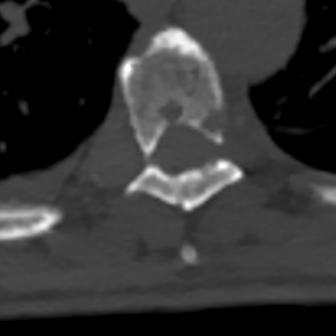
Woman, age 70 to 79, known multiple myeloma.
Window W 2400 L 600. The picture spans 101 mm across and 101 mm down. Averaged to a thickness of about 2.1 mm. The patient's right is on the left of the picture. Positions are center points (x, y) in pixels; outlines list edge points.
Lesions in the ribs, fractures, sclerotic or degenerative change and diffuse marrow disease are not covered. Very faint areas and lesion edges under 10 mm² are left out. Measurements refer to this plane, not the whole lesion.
Transverse CT image centered on the spine, monoenergetic 40 keV image; unenhanced low-dose dual-energy scan.
Thoracic spine.
Level: T5.
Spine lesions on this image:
7 by 6 mm osteolytic lesion, at center (170, 111).
7 by 5 mm osteolytic lesion, at center (211, 120).